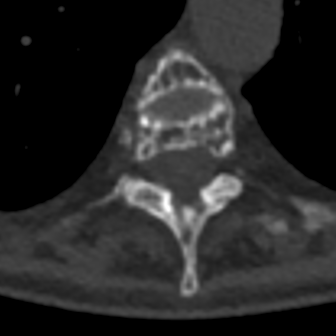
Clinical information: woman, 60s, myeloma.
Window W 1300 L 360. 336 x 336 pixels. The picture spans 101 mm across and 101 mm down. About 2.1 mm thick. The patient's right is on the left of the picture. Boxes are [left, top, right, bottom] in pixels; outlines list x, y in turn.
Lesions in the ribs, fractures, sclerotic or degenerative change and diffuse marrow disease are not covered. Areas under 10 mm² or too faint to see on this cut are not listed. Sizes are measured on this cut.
Transverse CT image centered on the spine, standard (polyenergetic) image; unenhanced low-dose dual-energy scan.
Region: thoracic spine.
Levels in the slice: T4, T5 and T6.
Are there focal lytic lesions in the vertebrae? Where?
| Finding | Size | Location |
|---|---|---|
| lytic lesion | 12 by 6 mm, attenuation near 20 HU | outline [176, 62, 187, 62, 195, 66, 199, 75, 191, 77, 186, 74, 178, 77, 173, 74, 169, 83, 164, 86, 161, 83, 161, 73, 168, 72] |
| lytic lesion | 6 by 3 mm | [159, 129, 178, 139] |